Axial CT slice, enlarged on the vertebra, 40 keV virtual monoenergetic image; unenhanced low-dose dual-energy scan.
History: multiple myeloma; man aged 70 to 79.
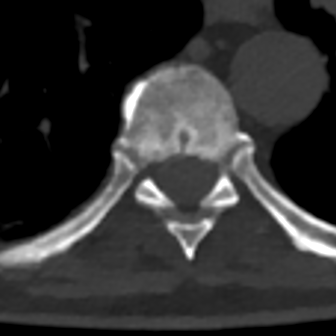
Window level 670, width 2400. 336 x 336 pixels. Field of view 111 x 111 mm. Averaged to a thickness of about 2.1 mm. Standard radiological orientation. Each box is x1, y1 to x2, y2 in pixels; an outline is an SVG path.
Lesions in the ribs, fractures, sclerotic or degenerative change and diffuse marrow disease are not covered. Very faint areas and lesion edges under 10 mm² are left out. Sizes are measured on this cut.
Thoracic spine.
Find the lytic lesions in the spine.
No lytic lesion is recorded on this cut.